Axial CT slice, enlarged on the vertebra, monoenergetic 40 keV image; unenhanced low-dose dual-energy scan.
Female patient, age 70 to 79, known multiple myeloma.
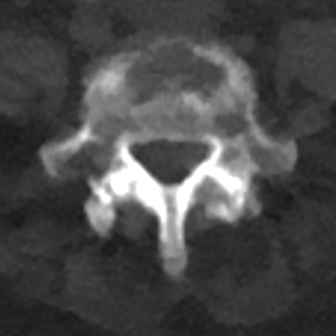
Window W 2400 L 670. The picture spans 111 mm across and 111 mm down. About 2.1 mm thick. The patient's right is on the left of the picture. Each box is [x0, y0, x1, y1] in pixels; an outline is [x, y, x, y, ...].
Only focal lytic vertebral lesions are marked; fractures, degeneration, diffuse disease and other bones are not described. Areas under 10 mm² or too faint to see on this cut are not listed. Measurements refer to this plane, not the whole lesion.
The slice lies in the lumbar spine.
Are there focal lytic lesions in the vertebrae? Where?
[{"label": "focal lytic lesion", "size": "10 by 7 mm", "location": "[69, 151, 98, 173]"},
{"label": "focal lytic lesion", "size": "12 by 7 mm", "location": "[214, 115, 248, 135]"}]